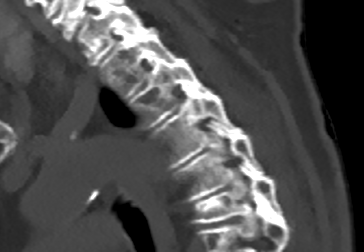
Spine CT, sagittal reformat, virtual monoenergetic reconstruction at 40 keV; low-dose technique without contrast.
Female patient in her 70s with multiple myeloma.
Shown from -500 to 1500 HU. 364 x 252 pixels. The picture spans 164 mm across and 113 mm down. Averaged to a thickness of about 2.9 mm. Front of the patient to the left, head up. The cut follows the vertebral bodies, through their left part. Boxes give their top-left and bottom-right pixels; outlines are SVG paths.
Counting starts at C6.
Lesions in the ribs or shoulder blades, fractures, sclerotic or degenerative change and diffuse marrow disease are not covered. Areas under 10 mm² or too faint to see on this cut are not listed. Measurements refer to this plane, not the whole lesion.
The image shows C6 to T7.
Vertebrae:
C6: x1=24 y1=0 x2=58 y2=18
C7: x1=53 y1=0 x2=123 y2=39
T1: x1=76 y1=1 x2=149 y2=64
T2: x1=100 y1=30 x2=177 y2=96
T3: x1=131 y1=59 x2=205 y2=124
T4: x1=159 y1=87 x2=240 y2=163
T5: x1=181 y1=133 x2=262 y2=199
T6: x1=196 y1=166 x2=281 y2=222
T7: x1=200 y1=205 x2=288 y2=251
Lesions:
Lytic lesion, 0.8 x 0.6 cm, at x1=120 y1=49 x2=134 y2=63. 0.6 x 0.3 cm lytic lesion, at x1=125 y1=75 x2=136 y2=82. Lytic lesion, 1.2 x 0.8 cm, outline M151 89H157L158 96L164 100L159 106H151L137 101Z. Lytic lesion, 0.5 x 0.4 cm, at x1=209 y1=234 x2=218 y2=242.
Summary: four lytic lesions. Largest: 1.2 x 0.8 cm.